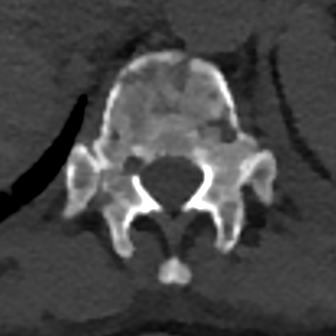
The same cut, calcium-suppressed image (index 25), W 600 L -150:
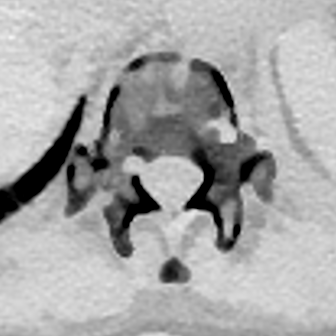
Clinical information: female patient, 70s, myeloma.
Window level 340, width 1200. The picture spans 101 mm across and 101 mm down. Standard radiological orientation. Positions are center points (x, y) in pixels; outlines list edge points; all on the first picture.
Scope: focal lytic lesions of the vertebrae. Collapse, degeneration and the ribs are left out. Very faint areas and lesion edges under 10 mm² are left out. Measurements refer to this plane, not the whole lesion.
First image: axial CT slice, enlarged on the vertebra, virtual monoenergetic reconstruction at 40 keV; low-dose technique without contrast.
The slice lies in the thoracic spine.
Levels in the slice: T11 and T12.
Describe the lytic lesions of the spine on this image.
10 mm osteolytic lesion, in 2 parts (size of the first), center (177, 74) and center (140, 74). 6 mm osteolytic lesion, at center (129, 165). 9 mm osteolytic lesion, at center (165, 102). Osteolytic lesion, 10 mm, at center (222, 129).
Total: four osteolytic lesions.